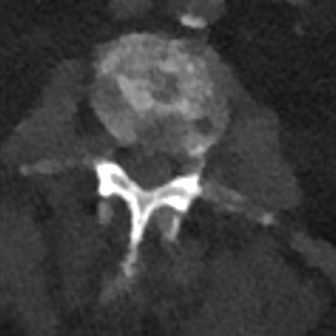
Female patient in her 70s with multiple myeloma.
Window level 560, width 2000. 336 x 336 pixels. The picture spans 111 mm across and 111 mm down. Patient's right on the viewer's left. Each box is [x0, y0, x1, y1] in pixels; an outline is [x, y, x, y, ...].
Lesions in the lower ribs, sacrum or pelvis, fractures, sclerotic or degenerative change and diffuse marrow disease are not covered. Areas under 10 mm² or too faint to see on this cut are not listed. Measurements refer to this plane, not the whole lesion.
Axial CT of the spine, zoomed in, 40 keV virtual monoenergetic image; low-dose, no contrast.
Region: lumbar spine.
The vertebra's cross-section is at [39, 34, 269, 274].
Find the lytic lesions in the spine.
6 by 5 mm focal lytic lesion, at [196, 117, 212, 132].
In all, one focal lytic lesion on this image.